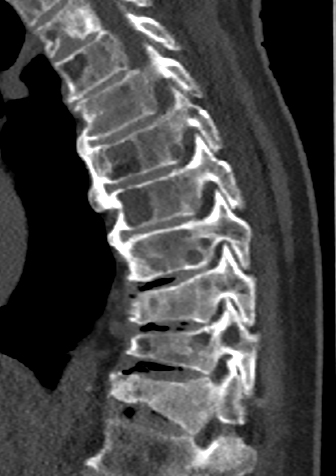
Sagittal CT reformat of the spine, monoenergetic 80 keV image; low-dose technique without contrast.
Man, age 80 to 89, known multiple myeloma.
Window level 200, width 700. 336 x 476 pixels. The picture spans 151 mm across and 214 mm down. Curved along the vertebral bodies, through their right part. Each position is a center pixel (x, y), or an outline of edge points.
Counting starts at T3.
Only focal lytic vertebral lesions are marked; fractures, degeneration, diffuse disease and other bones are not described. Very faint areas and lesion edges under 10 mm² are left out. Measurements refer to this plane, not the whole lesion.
The image shows T3 to L1.
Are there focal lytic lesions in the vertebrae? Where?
Focal lytic lesion, 5 mm, at center (51, 35).
Focal lytic lesion, 14 mm, at center (74, 67).
Focal lytic lesion, 19 mm, at center (123, 159).
Focal lytic lesion, 6 mm, at center (175, 151).
Focal lytic lesion, 18 mm, at center (135, 207).
Focal lytic lesion, 8 mm, at center (193, 256).
Focal lytic lesion, 9 mm, seen as 2 separate areas, of which the first was measured, center (200, 338) and center (144, 345).
Focal lytic lesion, 8 mm, at center (231, 333).
Focal lytic lesion, 10 mm, at center (158, 453).